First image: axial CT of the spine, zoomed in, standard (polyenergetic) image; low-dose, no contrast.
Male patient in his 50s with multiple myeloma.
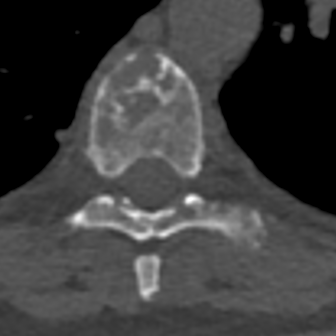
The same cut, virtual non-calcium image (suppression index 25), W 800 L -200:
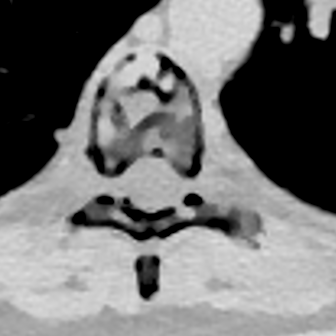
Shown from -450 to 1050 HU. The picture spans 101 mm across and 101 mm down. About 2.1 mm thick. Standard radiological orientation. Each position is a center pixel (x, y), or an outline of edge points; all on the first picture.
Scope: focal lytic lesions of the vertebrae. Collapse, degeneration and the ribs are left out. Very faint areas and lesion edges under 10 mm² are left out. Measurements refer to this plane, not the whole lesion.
The slice lies in the thoracic spine.
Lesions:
- Lytic lesion, 16 mm, seen as 4 separate areas, of which the first was measured, outline (146, 47) (152, 49) (152, 55) (158, 61) (155, 79) (138, 76) (133, 84) (115, 88) (111, 75) (132, 63), center (142, 109), center (107, 132) and center (164, 82).